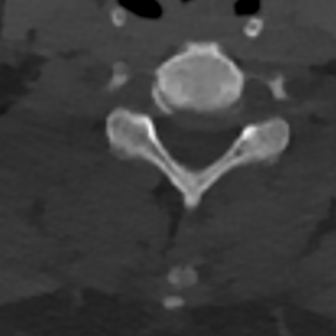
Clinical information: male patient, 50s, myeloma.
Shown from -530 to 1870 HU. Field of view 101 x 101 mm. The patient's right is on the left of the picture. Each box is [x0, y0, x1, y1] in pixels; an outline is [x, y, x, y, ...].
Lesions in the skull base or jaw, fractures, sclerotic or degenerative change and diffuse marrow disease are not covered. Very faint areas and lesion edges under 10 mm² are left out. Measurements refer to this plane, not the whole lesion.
Axial CT slice, enlarged on the vertebra, monoenergetic 40 keV image; non-contrast, dual-layer spectral CT.
Region: cervical spine.
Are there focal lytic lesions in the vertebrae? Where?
No lytic lesion is recorded on this cut.